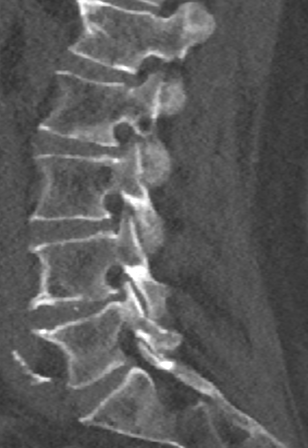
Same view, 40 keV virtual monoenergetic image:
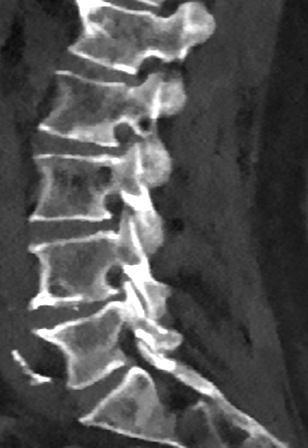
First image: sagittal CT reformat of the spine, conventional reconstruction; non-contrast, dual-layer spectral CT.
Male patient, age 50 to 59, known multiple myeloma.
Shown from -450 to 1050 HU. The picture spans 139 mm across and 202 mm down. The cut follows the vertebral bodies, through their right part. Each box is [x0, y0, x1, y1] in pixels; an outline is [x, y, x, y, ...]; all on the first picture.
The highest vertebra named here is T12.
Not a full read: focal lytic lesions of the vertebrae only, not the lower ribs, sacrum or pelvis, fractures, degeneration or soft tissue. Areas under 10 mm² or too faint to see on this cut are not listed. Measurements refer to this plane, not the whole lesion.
Levels shown: T12 to L5.
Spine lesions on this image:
Focal osteolytic lesion, 13 x 10 mm, at [133, 23, 158, 49]; mean about 70 HU. Focal osteolytic lesion, 7 x 5 mm, at [72, 175, 82, 189]. 7 x 6 mm focal osteolytic lesion, at [98, 167, 110, 181]. 9 x 5 mm focal osteolytic lesion, at [50, 285, 68, 295].
Summary: four focal osteolytic lesions. The largest measures 13 x 10 mm.